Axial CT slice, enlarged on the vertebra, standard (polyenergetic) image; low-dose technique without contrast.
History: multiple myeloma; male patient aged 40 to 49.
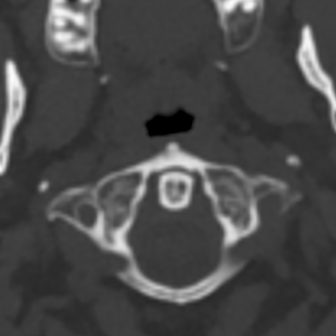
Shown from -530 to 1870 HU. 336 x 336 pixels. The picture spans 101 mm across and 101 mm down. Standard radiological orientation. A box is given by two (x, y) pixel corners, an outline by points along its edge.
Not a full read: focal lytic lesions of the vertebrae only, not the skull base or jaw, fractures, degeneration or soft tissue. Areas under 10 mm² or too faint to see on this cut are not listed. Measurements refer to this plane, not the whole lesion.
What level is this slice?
The slice cuts parts of C1 and C2.
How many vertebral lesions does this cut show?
No focal lytic lesion is marked on this image.